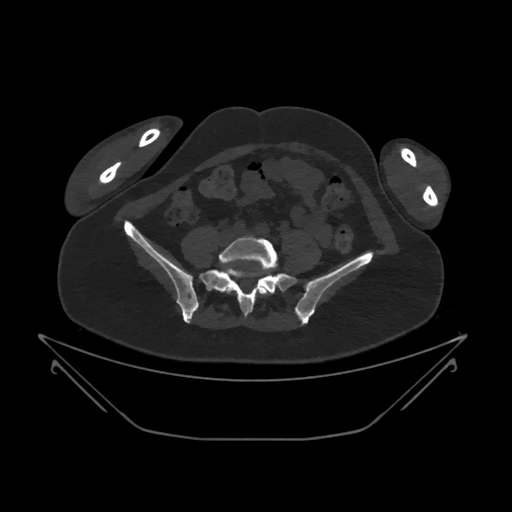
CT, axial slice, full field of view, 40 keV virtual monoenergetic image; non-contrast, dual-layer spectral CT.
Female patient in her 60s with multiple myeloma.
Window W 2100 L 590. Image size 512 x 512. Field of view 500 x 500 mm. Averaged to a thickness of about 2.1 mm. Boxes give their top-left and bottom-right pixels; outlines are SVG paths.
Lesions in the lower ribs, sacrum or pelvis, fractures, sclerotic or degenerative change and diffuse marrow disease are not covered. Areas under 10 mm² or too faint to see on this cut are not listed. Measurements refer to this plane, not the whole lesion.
Region: lumbar spine.
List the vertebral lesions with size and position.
No focal lytic lesion is marked on this image.